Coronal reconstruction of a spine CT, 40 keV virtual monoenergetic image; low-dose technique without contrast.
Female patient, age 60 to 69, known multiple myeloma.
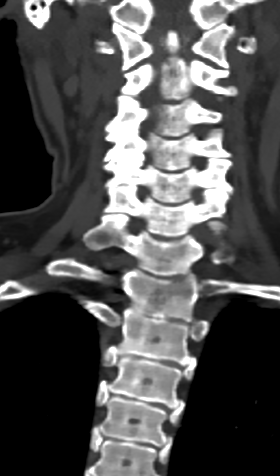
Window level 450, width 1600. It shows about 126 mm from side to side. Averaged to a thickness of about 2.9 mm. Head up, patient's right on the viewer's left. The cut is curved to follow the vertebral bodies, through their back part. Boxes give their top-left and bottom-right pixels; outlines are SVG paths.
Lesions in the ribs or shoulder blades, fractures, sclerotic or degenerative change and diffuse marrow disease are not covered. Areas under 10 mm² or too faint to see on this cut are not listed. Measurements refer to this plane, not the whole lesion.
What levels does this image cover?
Vertebrae in view: C1 to T5.
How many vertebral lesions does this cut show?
No lytic lesion is recorded on this cut.